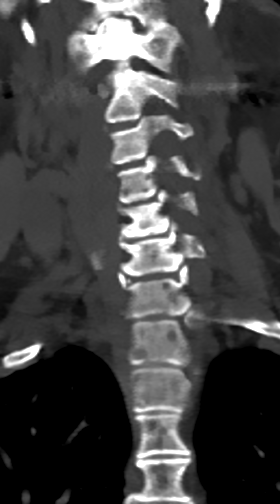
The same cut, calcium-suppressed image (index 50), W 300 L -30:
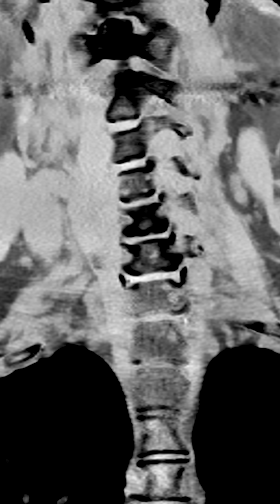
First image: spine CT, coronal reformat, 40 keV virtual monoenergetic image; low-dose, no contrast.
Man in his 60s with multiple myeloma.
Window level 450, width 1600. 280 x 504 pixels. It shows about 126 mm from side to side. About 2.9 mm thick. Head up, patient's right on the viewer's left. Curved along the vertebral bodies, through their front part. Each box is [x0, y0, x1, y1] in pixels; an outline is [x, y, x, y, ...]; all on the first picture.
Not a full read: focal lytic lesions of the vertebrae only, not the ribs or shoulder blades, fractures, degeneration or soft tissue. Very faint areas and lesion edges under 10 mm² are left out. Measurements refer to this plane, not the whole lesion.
The image shows C1 to T4.
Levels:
C1: [73, 19, 177, 68]; C2: [104, 70, 175, 122]; C3: [111, 115, 192, 163]; C4: [118, 156, 195, 202]; C5: [122, 192, 196, 237]; C6: [92, 228, 205, 275]; C7: [119, 267, 190, 316]; T1: [128, 321, 188, 364]; T2: [131, 368, 189, 411]; T3: [137, 415, 190, 456]; T4: [129, 459, 190, 501]
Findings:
0.6 x 0.3 cm lytic lesion, at [167, 291, 176, 302]. Lytic lesion, 0.6 x 0.5 cm, at [135, 349, 146, 359]. Lytic lesion, 0.6 x 0.4 cm, at [167, 331, 177, 340]. 0.6 x 0.5 cm lytic lesion, at [168, 379, 179, 391]. Lytic lesion, 0.5 x 0.4 cm, at [146, 421, 155, 430]. 1.0 x 0.4 cm lytic lesion, at [152, 428, 165, 447]. 1.2 x 0.8 cm lytic lesion, at [151, 465, 168, 489].
In all, seven lytic lesions on this image. Largest: 1.2 x 0.8 cm.